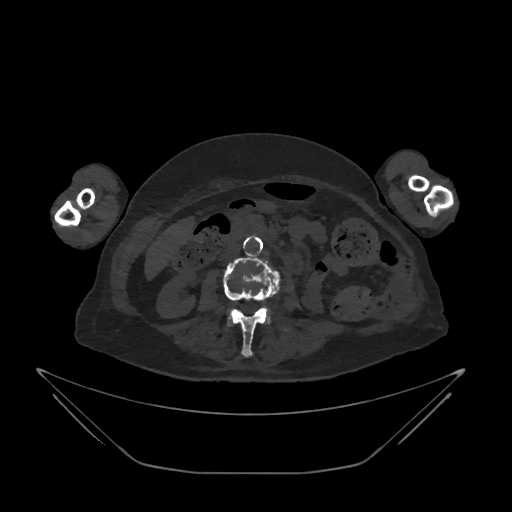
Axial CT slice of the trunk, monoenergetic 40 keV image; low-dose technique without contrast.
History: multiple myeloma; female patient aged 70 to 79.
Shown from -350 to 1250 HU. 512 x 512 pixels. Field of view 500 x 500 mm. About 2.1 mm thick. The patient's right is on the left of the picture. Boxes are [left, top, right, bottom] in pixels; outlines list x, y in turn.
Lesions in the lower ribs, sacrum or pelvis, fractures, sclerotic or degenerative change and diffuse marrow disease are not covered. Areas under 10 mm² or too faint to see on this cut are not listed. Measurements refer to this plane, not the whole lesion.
The slice lies in the lumbar spine.
The slice passes through L3.
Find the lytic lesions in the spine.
- Focal lytic lesion, 41 x 34 mm, outline [248, 260, 254, 263, 255, 262, 254, 265, 256, 267, 259, 265, 263, 266, 263, 269, 258, 273, 255, 272, 253, 274, 251, 271, 249, 274, 250, 277, 243, 273, 239, 278, 240, 281, 242, 278, 247, 284, 248, 282, 254, 281, 262, 283, 263, 287, 261, 287, 254, 295, 251, 292, 251, 288, 248, 289, 247, 292, 242, 286, 241, 292, 239, 293, 232, 291, 226, 281, 234, 277, 232, 272, 239, 262, 241, 261, 245, 267].
- Focal lytic lesion, 13 x 6 mm, at [245, 332, 250, 344].